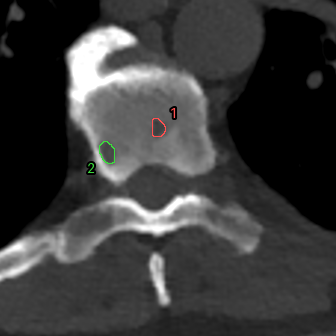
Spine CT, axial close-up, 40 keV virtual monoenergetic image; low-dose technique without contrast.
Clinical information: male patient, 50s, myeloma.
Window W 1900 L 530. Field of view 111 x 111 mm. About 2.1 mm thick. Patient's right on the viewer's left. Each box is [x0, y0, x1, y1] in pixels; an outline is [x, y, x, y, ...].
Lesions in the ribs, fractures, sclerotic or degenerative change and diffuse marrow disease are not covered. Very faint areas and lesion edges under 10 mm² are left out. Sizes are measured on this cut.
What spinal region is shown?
The slice lies in the thoracic spine.
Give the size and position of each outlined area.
1. 6 mm lytic lesion, at [153, 119, 164, 135].
2. 7 mm lytic lesion, at [100, 142, 113, 162].